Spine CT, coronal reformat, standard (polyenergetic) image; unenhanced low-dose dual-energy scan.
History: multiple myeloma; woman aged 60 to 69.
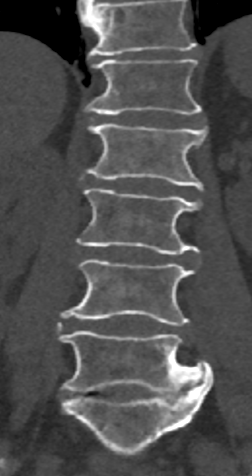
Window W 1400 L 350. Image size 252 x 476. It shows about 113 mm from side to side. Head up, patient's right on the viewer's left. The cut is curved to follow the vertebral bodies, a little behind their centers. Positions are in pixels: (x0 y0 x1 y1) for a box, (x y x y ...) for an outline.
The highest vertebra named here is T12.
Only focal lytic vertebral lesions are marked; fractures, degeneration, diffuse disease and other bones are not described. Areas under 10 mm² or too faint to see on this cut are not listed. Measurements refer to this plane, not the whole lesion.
The image shows T12 to L5.
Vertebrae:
T12: (79 0 196 54); L1: (85 59 200 114); L2: (87 124 206 189); L3: (77 189 200 254); L4: (61 260 194 324); L5: (60 332 210 391)
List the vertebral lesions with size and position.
No lytic lesion was outlined on this cut.